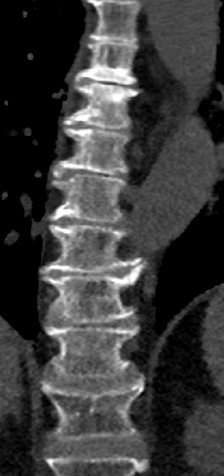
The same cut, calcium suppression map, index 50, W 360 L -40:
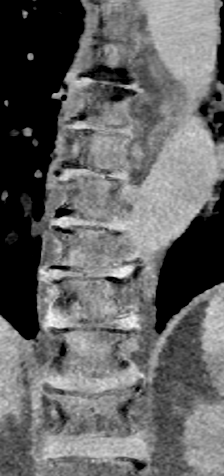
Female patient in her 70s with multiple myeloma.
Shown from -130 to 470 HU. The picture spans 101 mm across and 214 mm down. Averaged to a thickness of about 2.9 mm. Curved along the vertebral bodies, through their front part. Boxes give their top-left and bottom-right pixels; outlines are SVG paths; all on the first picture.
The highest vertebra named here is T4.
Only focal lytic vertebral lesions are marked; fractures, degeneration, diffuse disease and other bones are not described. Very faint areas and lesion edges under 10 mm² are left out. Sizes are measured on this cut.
First image: coronal CT reformat of the spine, virtual monoenergetic reconstruction at 80 keV; low-dose technique without contrast.
Vertebrae in view: T4 to L1.
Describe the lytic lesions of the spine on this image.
Focal lytic lesion, 8 x 3 mm, at x1=109 y1=49 x2=116 y2=65. 8 x 4 mm focal lytic lesion, seen as 2 separate areas, of which the first was measured, x1=98 y1=231 x2=107 y2=248 and x1=73 y1=248 x2=82 y2=257. 11 x 7 mm focal lytic lesion, at x1=85 y1=280 x2=106 y2=295. 12 x 10 mm focal lytic lesion, seen as 2 separate areas, of which the first was measured, outline M75 397H82L83 401L88 399L91 402L89 413L85 416L88 420H84L79 411H66L74 402L73 399Z and x1=94 y1=413 x2=104 y2=420.
Summary: four focal lytic lesions. Largest: 12 x 10 mm.